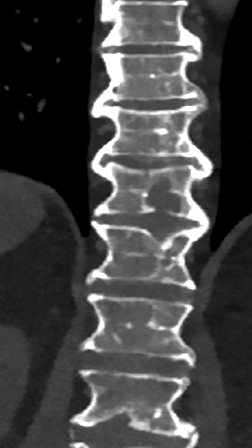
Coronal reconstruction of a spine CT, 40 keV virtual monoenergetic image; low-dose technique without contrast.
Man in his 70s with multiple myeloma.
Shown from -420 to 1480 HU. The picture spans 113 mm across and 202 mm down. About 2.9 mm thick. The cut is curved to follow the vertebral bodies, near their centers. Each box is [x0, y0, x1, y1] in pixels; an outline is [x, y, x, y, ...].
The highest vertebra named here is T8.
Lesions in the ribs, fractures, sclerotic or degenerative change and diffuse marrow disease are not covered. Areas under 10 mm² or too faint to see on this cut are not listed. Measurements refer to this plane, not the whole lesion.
Levels shown: T8 to L2.
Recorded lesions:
[{"label": "lytic lesion", "size": "0.8 x 0.4 cm", "location": "[175, 113, 184, 129]"},
{"label": "lytic lesion", "size": "1.7 x 1.4 cm", "location": "[146, 178, 180, 212]"}]